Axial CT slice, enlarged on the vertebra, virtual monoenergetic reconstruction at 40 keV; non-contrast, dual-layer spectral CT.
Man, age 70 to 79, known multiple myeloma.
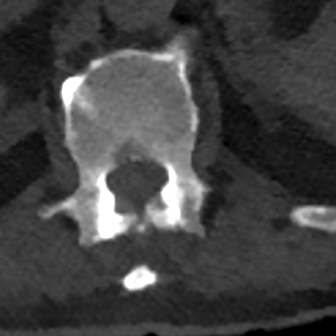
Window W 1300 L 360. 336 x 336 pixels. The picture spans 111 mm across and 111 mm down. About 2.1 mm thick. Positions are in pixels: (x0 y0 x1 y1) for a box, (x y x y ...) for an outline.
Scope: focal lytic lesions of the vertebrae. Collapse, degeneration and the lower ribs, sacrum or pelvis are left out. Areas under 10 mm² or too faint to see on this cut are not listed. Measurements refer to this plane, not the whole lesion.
Region: thoracic and lumbar spine.
The slice cuts parts of T12 and L1.
Vertebra: (46 47 206 289).
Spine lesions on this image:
No lytic lesion is recorded on this cut.